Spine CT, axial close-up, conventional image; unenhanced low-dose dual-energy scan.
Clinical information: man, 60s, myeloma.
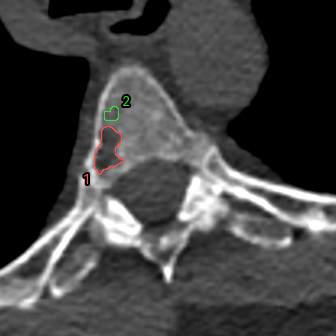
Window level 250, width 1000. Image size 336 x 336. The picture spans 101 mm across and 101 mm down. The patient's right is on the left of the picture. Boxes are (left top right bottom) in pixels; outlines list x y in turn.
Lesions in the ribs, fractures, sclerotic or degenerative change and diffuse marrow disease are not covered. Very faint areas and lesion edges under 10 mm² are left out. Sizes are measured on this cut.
Region: thoracic spine.
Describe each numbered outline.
1. Osteolytic lesion, 1.4 x 0.8 cm, outline (106 127 120 135 120 140 114 147 114 154 122 160 103 168 99 173 95 166 95 154 101 144 102 131).
2. Osteolytic lesion, 0.5 x 0.4 cm, at (105 107 117 119).